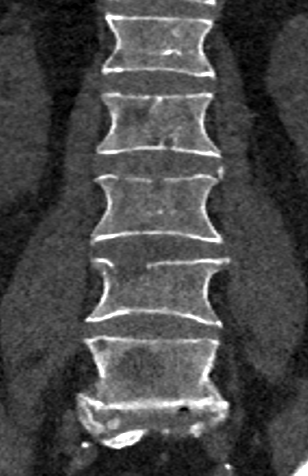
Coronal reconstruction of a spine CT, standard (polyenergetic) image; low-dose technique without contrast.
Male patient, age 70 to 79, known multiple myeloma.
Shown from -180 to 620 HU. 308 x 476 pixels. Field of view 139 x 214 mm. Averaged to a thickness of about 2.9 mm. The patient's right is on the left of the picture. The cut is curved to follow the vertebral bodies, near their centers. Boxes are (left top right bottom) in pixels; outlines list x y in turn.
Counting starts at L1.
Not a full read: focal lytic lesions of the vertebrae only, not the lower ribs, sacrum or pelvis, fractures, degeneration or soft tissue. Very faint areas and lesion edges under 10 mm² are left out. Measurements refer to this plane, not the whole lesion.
Levels shown: L1 to L5.
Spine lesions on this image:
[{"label": "focal lytic lesion", "size": "4 x 3 mm", "location": "(114 54 122 61)"},
{"label": "focal lytic lesion", "size": "15 x 9 mm", "location": "outline (132 106 139 108 148 107 148 116 145 122 139 124 135 121 126 125 119 124 119 121 123 116 123 109)"},
{"label": "focal lytic lesion", "size": "6 x 3 mm", "location": "(148 138 159 145)"},
{"label": "focal lytic lesion", "size": "17 x 7 mm", "location": "outline (117 266 124 266 132 270 140 268 144 269 145 272 139 276 132 277 128 281 117 281 116 277 108 272 108 268 115 271)"},
{"label": "focal lytic lesion", "size": "6 x 5 mm", "location": "(84 384 96 396)"},
{"label": "focal lytic lesion", "size": "5 x 3 mm", "location": "(97 339 104 349)"},
{"label": "focal lytic lesion", "size": "24 x 17 mm", "location": "outline (137 347 147 349 163 366 161 376 155 377 146 384 140 384 127 378 118 380 110 370 112 365 117 364 119 359 124 356 125 352)"}]